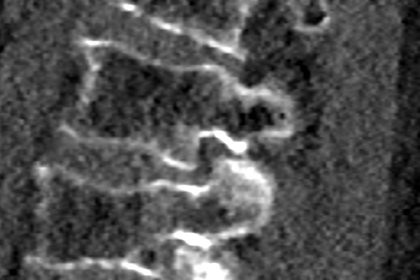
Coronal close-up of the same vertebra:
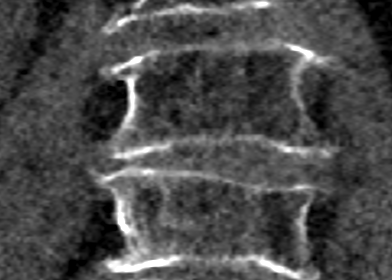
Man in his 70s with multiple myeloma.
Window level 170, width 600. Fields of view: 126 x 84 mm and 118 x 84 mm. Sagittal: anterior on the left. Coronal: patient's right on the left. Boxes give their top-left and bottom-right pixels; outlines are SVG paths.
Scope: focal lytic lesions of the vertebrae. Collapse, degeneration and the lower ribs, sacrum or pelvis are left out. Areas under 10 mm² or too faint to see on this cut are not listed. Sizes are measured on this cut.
Two enlarged CT reformats of a vertebra, sagittal then coronal, conventional image; low-dose, no contrast.
Region: lumbar spine.
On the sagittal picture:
Lytic lesion, partly visible, seen as 2 separate areas, outline M188 0H211L215 11H226L228 18L222 25H218L214 20L207 22L197 16H189Z and x1=151 y1=0 x2=175 y2=10; about -20 HU inside.
Lytic lesion, 37 by 25 mm, outline M114 51L139 67L162 72L172 87L193 71L196 86L208 97L201 122L188 124L184 115L151 117L123 134L89 126L87 108L109 91L102 70Z; about -30 HU inside.
Lytic lesion, 10 by 6 mm, outline M254 107L264 108L270 115V121L256 130H246L239 125V116Z; about -80 HU inside.
Lytic lesion, 8 by 6 mm, outline M136 195L140 197L143 205L140 208V218L135 223L130 219L131 213L125 209V200Z.
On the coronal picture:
- Lytic lesion, partly visible, at x1=180 y1=0 x2=234 y2=3.
- Lytic lesion, 50 by 24 mm, outline M255 54L283 58L281 97L294 114V131L147 133L148 123L173 120L165 112L147 110L146 98L137 91L147 73L169 76L181 61H188V91L186 99L174 101L176 109L211 112L218 107L210 101L214 94L203 87L215 86L222 78L245 80V62Z; about -20 HU inside.
- Lytic lesion, 9 by 6 mm, outline M144 189H149L159 198V208L153 217L146 215L144 210L147 204L138 199Z.
- Lytic lesion, 19 by 8 mm, outline M271 193H280L286 202L283 206L289 211V252L285 254L274 255L267 235L263 232L268 217L261 206V198Z; about -50 HU inside.
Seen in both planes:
Sagittal x1=86 y1=51 x2=208 y2=134 matches coronal x1=137 y1=54 x2=297 y2=133; AP 37 mm, transverse 48 mm, craniocaudal 25 mm.
Sagittal x1=125 y1=195 x2=143 y2=223 matches coronal x1=261 y1=193 x2=289 y2=255; AP 6 mm, transverse 8 mm, craniocaudal 19 mm.